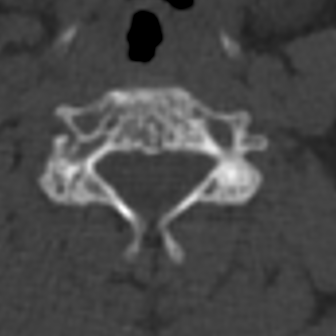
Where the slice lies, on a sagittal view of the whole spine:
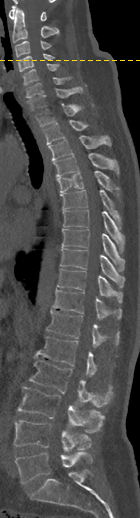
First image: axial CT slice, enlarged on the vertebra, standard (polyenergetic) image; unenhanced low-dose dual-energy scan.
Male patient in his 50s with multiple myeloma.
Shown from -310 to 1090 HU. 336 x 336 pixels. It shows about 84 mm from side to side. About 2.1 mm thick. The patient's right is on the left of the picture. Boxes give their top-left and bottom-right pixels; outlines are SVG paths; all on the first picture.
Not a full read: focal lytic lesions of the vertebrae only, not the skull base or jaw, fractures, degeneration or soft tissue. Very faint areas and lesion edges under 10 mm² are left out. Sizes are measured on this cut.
This is C4.
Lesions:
| Finding | Size | Location |
|---|---|---|
| lytic lesion | 0.6 x 0.5 cm | x1=104 y1=104 x2=125 y2=126 |